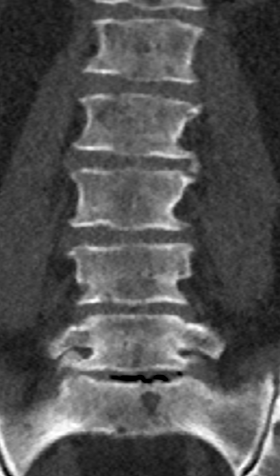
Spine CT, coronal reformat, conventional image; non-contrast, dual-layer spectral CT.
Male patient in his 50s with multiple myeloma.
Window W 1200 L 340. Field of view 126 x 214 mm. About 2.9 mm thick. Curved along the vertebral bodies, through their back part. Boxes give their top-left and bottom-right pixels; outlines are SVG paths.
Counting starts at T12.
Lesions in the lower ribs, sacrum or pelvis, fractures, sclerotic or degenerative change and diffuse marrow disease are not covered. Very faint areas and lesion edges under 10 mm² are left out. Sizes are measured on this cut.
The image shows T12 to L5.
Spine lesions on this image:
No lytic lesion is recorded on this cut.